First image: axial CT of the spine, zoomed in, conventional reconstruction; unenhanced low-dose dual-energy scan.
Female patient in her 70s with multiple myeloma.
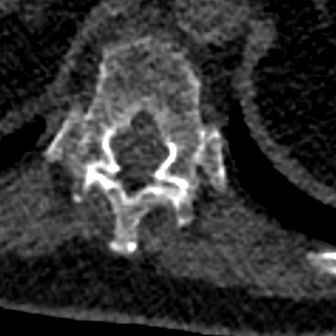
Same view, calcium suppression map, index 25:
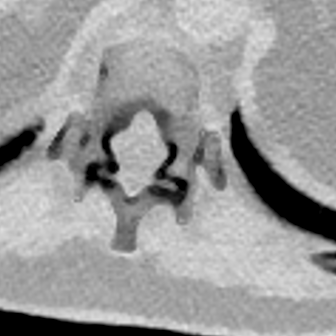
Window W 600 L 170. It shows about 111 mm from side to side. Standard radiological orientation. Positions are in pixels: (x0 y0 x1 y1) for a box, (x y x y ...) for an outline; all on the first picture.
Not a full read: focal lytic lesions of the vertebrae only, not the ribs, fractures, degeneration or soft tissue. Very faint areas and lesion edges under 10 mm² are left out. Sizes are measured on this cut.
Region: thoracic spine.
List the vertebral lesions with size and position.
No lytic lesion was outlined on this cut.